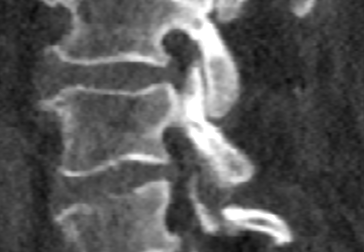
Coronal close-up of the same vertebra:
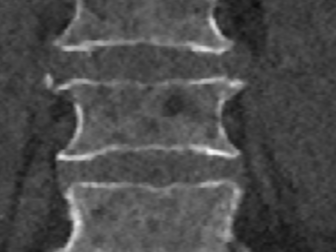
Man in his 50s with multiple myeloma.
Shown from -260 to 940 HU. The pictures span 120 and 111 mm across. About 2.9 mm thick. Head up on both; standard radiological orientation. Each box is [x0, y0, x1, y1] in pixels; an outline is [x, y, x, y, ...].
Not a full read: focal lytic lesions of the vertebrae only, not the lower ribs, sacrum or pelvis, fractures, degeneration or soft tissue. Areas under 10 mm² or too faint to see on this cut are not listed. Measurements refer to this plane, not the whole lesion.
Two enlarged CT reformats of a vertebra, sagittal then coronal, conventional image; non-contrast, dual-layer spectral CT.
The pictures show the lumbar spine.
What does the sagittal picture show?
Focal lytic lesion, 9 x 5 mm, at [110, 115, 135, 132].
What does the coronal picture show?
Focal lytic lesion, partly visible, at [83, 0, 108, 20]. Focal lytic lesion, 5 x 3 mm, at [105, 109, 117, 121]. 13 x 10 mm focal lytic lesion, at [162, 88, 200, 120]. Partly visible focal lytic lesion, at [227, 242, 240, 251].
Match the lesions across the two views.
Sagittal [110, 115, 135, 132] matches coronal [162, 88, 200, 120]; AP 8 mm, transverse 13 mm, craniocaudal 11 mm.